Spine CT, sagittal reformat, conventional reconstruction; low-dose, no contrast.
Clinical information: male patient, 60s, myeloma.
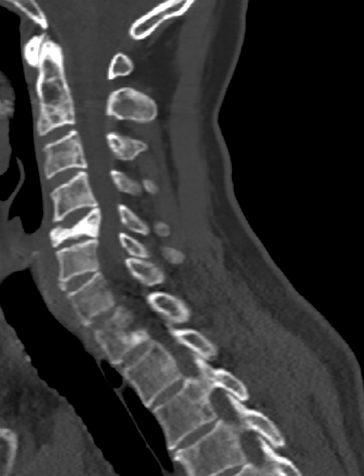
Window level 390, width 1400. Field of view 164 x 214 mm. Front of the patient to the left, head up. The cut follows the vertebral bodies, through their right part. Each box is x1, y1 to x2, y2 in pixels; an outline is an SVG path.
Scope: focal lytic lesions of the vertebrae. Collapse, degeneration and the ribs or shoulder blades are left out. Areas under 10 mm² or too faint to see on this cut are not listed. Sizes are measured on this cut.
Vertebrae in view: C1 to T5.
Recorded lesions:
- 7 x 5 mm focal lytic lesion, at x1=44 y1=88 x2=56 y2=99.
- 5 x 3 mm focal lytic lesion, at x1=125 y1=324 x2=134 y2=330.